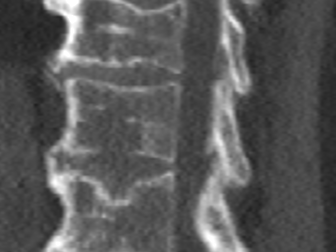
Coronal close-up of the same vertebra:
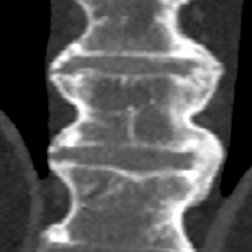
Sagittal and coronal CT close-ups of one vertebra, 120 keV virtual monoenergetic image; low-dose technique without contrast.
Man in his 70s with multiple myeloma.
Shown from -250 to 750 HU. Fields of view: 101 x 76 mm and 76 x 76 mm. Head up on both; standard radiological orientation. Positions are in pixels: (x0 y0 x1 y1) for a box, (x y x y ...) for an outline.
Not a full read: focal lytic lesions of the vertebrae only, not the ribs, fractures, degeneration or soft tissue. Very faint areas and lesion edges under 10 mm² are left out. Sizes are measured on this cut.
The pictures show the thoracic spine.
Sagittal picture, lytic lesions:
Partly visible osteolytic lesion, at (86 0 109 56). Osteolytic lesion, 25 by 17 mm, at (77 86 140 150).
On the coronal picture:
Partly visible osteolytic lesion, at (124 0 159 33). 26 by 19 mm osteolytic lesion, at (95 78 169 141).
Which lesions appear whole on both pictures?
Sagittal (77 86 140 150) matches coronal (95 78 169 141); AP 19 mm, transverse 22 mm, craniocaudal 19 mm.